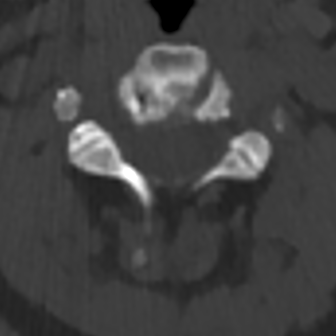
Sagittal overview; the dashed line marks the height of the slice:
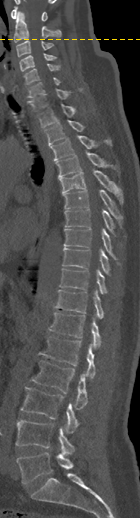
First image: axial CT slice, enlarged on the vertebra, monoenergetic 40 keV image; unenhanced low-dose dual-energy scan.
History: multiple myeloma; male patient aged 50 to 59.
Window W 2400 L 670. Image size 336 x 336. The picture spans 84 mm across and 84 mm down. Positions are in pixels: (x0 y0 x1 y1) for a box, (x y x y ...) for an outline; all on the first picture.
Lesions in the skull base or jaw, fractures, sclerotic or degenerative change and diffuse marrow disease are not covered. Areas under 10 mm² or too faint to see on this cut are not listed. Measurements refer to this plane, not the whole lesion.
Levels in the slice: C2 and C3.
Findings:
No lytic lesion is recorded on this cut.